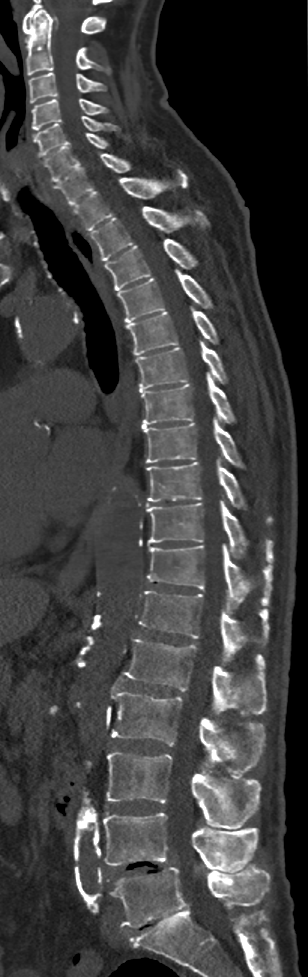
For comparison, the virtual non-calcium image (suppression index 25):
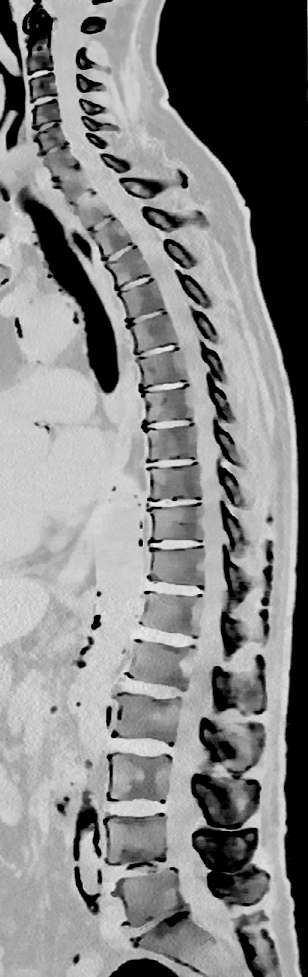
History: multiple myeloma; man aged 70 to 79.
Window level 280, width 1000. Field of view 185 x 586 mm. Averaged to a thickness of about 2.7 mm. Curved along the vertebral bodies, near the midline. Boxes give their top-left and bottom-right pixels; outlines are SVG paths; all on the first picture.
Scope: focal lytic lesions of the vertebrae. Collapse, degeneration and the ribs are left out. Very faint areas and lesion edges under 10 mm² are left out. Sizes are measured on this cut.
First image: spine CT, sagittal reformat, conventional image; low-dose technique without contrast.
Vertebrae in view: C1 to L5.
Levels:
C1: x1=22 y1=5 x2=105 y2=34; C2: x1=25 y1=10 x2=110 y2=74; C3: x1=28 y1=73 x2=105 y2=102; C4: x1=31 y1=98 x2=107 y2=129; C5: x1=33 y1=116 x2=117 y2=156; C6: x1=43 y1=133 x2=107 y2=182; C7: x1=54 y1=153 x2=130 y2=204; T1: x1=73 y1=174 x2=187 y2=229; T2: x1=92 y1=207 x2=208 y2=259; T3: x1=105 y1=239 x2=194 y2=289; T4: x1=117 y1=270 x2=209 y2=322; T5: x1=126 y1=309 x2=217 y2=355; T6: x1=135 y1=341 x2=227 y2=391; T7: x1=141 y1=375 x2=235 y2=426; T8: x1=143 y1=422 x2=243 y2=467; T9: x1=147 y1=462 x2=271 y2=521; T10: x1=147 y1=501 x2=272 y2=562; T11: x1=147 y1=546 x2=271 y2=606; T12: x1=139 y1=591 x2=268 y2=661; L1: x1=124 y1=639 x2=266 y2=714; L2: x1=111 y1=692 x2=263 y2=773; L3: x1=107 y1=752 x2=260 y2=828; L4: x1=104 y1=812 x2=257 y2=872; L5: x1=113 y1=866 x2=269 y2=926
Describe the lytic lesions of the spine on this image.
0.6 x 0.4 cm focal lytic lesion, at x1=173 y1=559 x2=179 y2=566.